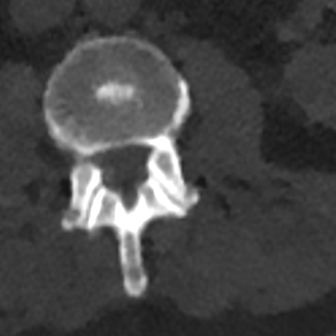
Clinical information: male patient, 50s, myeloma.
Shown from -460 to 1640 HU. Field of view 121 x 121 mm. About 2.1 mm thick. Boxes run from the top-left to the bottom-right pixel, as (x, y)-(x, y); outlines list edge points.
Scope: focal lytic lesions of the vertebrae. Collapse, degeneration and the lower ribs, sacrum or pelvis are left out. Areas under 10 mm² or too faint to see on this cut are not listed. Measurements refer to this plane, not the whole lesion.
Axial CT slice, enlarged on the vertebra, 40 keV virtual monoenergetic image; low-dose technique without contrast.
The slice lies in the lumbar spine.
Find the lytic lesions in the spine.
No lytic lesion was outlined on this cut.